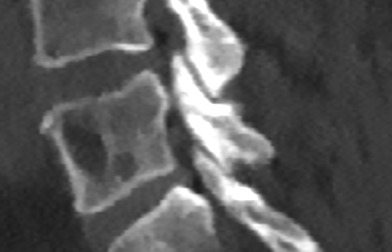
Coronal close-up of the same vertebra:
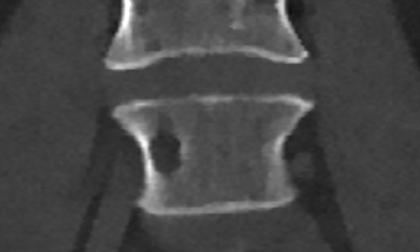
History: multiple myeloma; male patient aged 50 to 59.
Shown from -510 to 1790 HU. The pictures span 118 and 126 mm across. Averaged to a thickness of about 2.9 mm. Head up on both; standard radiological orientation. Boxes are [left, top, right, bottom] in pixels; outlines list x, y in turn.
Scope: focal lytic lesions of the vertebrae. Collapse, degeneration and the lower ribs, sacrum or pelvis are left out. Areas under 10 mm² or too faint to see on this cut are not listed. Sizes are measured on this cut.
Spine CT, one level in sagittal and coronal reformats, 40 keV virtual monoenergetic image; unenhanced low-dose dual-energy scan.
Region: lumbar spine.
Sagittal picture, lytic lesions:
Focal lytic lesion, 22 mm, at [63, 114, 107, 181]. Focal lytic lesion, 9 mm, at [111, 152, 136, 181].
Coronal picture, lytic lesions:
Focal lytic lesion, 4 mm, at [138, 1, 147, 14]. Partly shown focal lytic lesion, at [255, 0, 274, 9]. 19 mm focal lytic lesion, at [150, 114, 180, 176].
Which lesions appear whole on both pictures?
The lesion at [63, 114, 107, 181] (sagittal) is the one at [150, 114, 180, 176] (coronal): 13 mm front to back, 9 mm side to side, 20 mm tall.